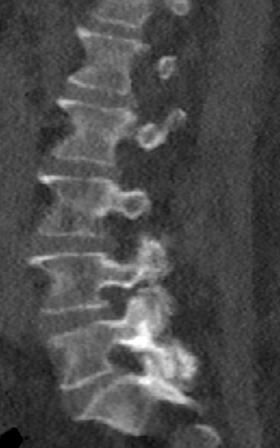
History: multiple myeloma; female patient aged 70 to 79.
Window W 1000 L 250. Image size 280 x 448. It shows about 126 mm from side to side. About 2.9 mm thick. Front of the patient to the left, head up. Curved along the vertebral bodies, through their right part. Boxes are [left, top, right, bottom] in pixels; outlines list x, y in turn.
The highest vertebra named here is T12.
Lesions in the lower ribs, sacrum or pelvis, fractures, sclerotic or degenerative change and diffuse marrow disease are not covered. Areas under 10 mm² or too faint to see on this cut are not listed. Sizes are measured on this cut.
Sagittal reconstruction of a spine CT, monoenergetic 120 keV image; non-contrast, dual-layer spectral CT.
Vertebrae in view: T12 to L5.
Vertebrae:
T12: [92, 0, 189, 26]; L1: [68, 28, 174, 93]; L2: [53, 99, 184, 164]; L3: [38, 174, 148, 236]; L4: [29, 236, 172, 325]; L5: [47, 296, 193, 389]
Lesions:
[{"label": "focal osteolytic lesion", "size": "11 by 6 mm", "location": "[60, 208, 74, 231]"}]